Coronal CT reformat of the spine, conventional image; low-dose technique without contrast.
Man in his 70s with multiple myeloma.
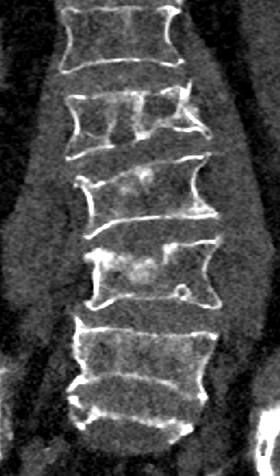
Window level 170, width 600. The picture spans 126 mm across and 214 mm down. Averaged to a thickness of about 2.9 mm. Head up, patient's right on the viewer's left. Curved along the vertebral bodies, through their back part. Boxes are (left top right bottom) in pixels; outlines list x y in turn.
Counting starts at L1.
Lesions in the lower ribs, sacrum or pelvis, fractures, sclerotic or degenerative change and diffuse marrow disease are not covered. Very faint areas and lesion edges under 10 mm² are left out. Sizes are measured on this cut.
Vertebrae in view: L1 to L5.
Vertebrae:
L1: (58 6 183 72)
L2: (66 83 210 159)
L3: (74 154 218 237)
L4: (85 237 221 310)
L5: (70 318 216 400)
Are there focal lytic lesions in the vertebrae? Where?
Lytic lesion, 1.2 x 0.8 cm, at (72 22 98 40). Lytic lesion, 2.1 x 1.2 cm, at (133 10 162 53). 1.6 x 1.2 cm lytic lesion, seen as 2 separate areas, of which the first was measured, (79 100 106 134) and (70 136 94 153). 1.5 x 1.0 cm lytic lesion, seen as 2 separate areas, of which the first was measured, (146 96 177 118) and (110 115 133 145). Lytic lesion, 0.9 x 0.7 cm, at (99 185 114 203). Lytic lesion, 1.9 x 1.6 cm, at (155 161 193 195). 1.0 x 0.6 cm lytic lesion, at (105 272 125 285). 2.5 x 1.5 cm lytic lesion, seen as 2 separate areas, of which the first was measured, (160 244 203 287) and (198 280 209 303). Lytic lesion, 1.3 x 1.0 cm, at (92 343 114 371). 0.6 x 0.5 cm lytic lesion, at (168 358 180 368). Lytic lesion, 0.8 x 0.7 cm, at (194 339 210 353).
In all, eleven lytic lesions on this image. The largest measures 2.5 x 1.5 cm.